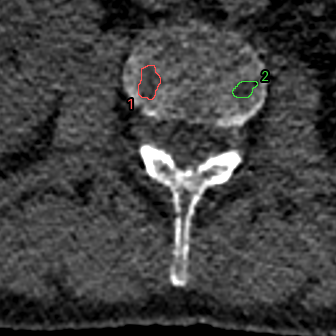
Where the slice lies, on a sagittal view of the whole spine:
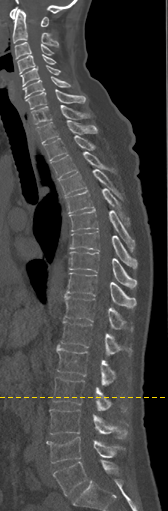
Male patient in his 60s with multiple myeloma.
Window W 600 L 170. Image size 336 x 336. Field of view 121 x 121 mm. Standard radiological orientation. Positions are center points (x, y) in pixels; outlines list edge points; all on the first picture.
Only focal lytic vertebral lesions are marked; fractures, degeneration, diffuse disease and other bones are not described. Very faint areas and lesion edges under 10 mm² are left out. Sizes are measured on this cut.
Top picture: axial CT slice, enlarged on the vertebra, standard (polyenergetic) image; low-dose technique without contrast.
This is L2.
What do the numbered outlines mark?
1. 12 by 7 mm focal osteolytic lesion, at center (149, 82).
2. 9 by 5 mm focal osteolytic lesion, at center (244, 89).